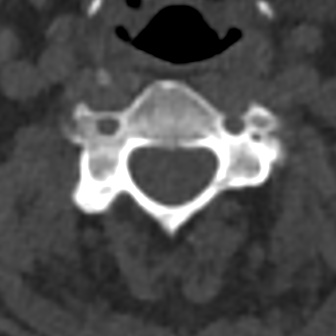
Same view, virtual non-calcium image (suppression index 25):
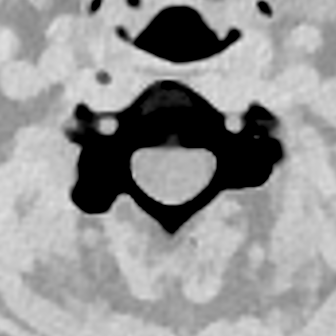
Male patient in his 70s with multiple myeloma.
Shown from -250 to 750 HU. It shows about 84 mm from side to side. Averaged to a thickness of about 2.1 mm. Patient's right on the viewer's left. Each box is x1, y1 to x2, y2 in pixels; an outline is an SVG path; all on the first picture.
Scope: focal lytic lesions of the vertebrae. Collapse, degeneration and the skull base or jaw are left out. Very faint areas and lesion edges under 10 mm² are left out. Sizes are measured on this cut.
First image: axial CT of the spine, zoomed in, standard (polyenergetic) image; non-contrast, dual-layer spectral CT.
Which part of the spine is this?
The slice lies in the cervical spine.
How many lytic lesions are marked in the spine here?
No lytic lesion is recorded on this cut.